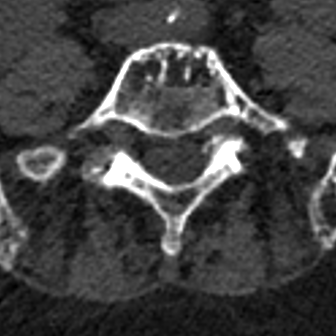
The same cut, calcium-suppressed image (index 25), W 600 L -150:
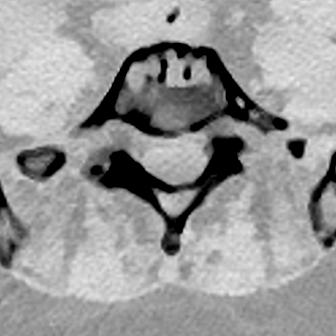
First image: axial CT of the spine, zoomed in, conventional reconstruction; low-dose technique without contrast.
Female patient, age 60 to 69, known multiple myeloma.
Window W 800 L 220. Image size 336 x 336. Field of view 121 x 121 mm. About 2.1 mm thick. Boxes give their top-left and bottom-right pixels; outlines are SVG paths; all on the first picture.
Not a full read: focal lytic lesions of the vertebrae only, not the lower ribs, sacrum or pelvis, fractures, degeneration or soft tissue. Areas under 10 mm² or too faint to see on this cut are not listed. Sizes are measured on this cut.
Region: lumbar spine.
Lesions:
[{"label": "lytic lesion", "size": "1.8 x 1.2 cm", "location": "seen as 2 separate areas, of which the first was measured, x1=167 y1=53 x2=211 y2=86 and x1=126 y1=60 x2=160 y2=92"},
{"label": "lytic lesion", "size": "1.2 x 0.7 cm", "location": "x1=153 y1=109 x2=186 y2=127"},
{"label": "lytic lesion", "size": "1.1 x 0.6 cm", "location": "x1=162 y1=193 x2=190 y2=211"}]